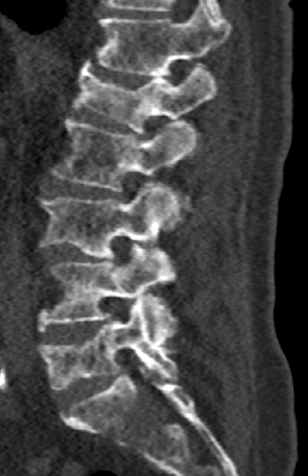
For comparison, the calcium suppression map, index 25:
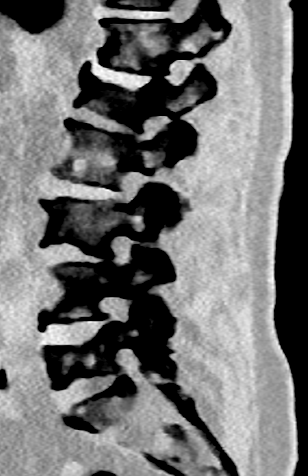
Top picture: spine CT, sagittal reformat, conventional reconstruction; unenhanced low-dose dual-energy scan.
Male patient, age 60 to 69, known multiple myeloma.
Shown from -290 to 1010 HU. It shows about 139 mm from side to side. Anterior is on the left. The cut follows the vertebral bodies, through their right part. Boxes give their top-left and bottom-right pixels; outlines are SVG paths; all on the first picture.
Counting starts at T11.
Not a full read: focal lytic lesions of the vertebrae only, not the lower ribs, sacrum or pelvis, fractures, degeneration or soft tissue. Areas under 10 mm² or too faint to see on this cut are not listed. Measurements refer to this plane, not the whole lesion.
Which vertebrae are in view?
The image shows T11 to L5.
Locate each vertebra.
T11: x1=103 y1=0 x2=221 y2=19
T12: x1=96 y1=0 x2=230 y2=76
L1: x1=75 y1=61 x2=215 y2=132
L2: x1=51 y1=120 x2=197 y2=225
L3: x1=40 y1=183 x2=169 y2=265
L4: x1=38 y1=244 x2=176 y2=344
L5: x1=40 y1=298 x2=178 y2=390
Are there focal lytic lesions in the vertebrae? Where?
Focal lytic lesion, 8 x 5 mm, at x1=73 y1=159 x2=86 y2=171.
Focal lytic lesion, 8 x 6 mm, at x1=70 y1=303 x2=88 y2=317.
Focal lytic lesion, 5 x 3 mm, at x1=66 y1=354 x2=73 y2=364.
Focal lytic lesion, 5 x 3 mm, at x1=86 y1=355 x2=94 y2=364.